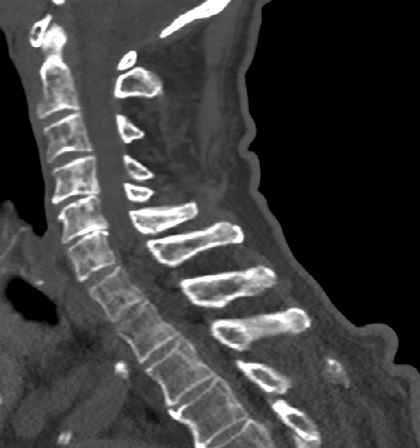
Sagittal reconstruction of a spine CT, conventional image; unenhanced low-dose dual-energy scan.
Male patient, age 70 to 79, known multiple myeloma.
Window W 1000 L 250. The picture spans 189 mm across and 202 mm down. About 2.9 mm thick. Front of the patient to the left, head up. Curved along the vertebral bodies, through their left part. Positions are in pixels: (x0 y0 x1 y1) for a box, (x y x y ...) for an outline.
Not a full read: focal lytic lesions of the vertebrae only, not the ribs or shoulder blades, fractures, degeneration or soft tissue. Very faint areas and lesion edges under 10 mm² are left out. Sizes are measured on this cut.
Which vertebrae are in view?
Levels shown: C1 to T4.
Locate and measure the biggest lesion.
Focal lytic lesion, 11 x 8 mm, at (189 400 208 419).
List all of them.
- Focal lytic lesion, 7 x 5 mm, at (52 126 66 137).
- Focal lytic lesion, 6 x 4 mm, seen as 2 separate areas, of which the first was measured, (74 247 85 255) and (87 241 94 250).
- Focal lytic lesion, 5 x 4 mm, at (132 320 142 329).
- Focal lytic lesion, 11 x 8 mm, at (189 400 208 419).